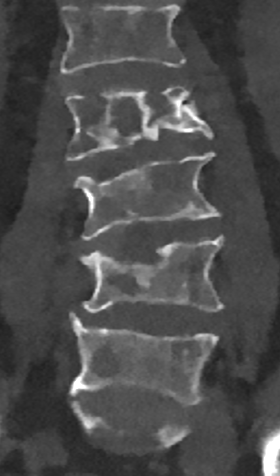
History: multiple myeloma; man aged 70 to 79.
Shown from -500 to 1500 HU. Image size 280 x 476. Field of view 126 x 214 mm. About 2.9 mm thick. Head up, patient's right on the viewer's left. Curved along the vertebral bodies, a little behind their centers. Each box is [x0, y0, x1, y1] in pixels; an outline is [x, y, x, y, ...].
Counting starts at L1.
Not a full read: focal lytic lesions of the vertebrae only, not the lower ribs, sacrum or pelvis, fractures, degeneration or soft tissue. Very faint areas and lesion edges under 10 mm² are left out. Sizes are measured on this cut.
Coronal reconstruction of a spine CT, monoenergetic 40 keV image; non-contrast, dual-layer spectral CT.
Vertebrae in view: L1 to L5.
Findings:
| Finding | Size | Location |
|---|---|---|
| focal lytic lesion | 8 x 6 mm | [82, 23, 96, 37] |
| focal lytic lesion | 26 x 14 mm | outline [95, 95, 102, 97, 107, 102, 103, 106, 105, 109, 99, 117, 98, 122, 86, 127, 86, 134, 96, 142, 96, 146, 84, 150, 80, 138, 82, 121, 78, 114, 76, 101] |
| focal lytic lesion | 18 x 14 mm | in 2 parts (size of the first), [110, 98, 140, 136] and [146, 91, 172, 120] |
| focal lytic lesion | 22 x 12 mm | [150, 161, 195, 190] |
| focal lytic lesion | 15 x 10 mm | [106, 270, 138, 295] |
| focal lytic lesion | 8 x 6 mm | [189, 258, 203, 273] |
| focal lytic lesion | 14 x 12 mm | [93, 347, 118, 376] |
| focal lytic lesion | 12 x 8 mm | [171, 341, 196, 358] |